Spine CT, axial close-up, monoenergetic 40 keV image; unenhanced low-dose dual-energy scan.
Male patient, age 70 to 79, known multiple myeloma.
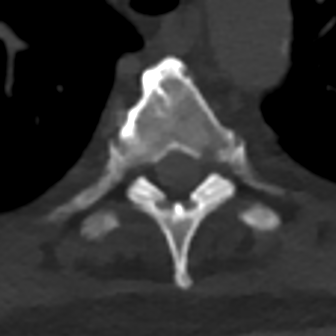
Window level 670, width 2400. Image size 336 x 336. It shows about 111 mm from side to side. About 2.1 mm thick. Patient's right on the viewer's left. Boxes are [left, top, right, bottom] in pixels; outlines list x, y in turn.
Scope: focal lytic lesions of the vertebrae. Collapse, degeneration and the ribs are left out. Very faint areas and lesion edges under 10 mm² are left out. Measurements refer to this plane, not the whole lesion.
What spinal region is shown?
Region: thoracic spine.
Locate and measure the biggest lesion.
7 x 5 mm focal lytic lesion, at [202, 147, 216, 164].